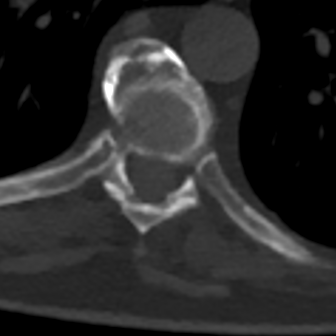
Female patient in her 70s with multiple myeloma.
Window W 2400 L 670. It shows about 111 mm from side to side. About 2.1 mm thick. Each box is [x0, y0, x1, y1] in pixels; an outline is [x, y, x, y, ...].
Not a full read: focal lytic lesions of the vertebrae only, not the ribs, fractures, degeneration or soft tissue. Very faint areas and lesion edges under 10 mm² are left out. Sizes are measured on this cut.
Spine CT, axial close-up, 40 keV virtual monoenergetic image; non-contrast, dual-layer spectral CT.
Region: thoracic spine.
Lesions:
Osteolytic lesion, 14 x 7 mm, seen as 2 separate areas, of which the first was measured, outline [127, 64, 146, 65, 146, 74, 137, 77, 124, 93, 117, 97, 119, 77] and [156, 62, 178, 77].
In all, one osteolytic lesion on this image.